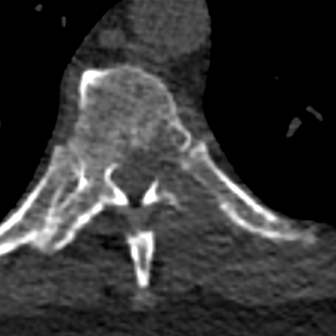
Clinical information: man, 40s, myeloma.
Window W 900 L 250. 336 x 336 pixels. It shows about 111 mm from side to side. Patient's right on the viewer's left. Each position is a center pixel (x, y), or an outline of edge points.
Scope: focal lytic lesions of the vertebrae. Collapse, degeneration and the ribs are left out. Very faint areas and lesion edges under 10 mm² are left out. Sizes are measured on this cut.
Axial CT slice, enlarged on the vertebra, conventional image; non-contrast, dual-layer spectral CT.
Region: thoracic spine.
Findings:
Focal osteolytic lesion, 6 mm, at center (92, 137). 24 mm focal osteolytic lesion, outline (160, 125) (163, 127) (163, 137) (167, 140) (164, 144) (174, 146) (178, 154) (175, 159) (178, 166) (175, 170) (175, 181) (170, 189) (161, 187) (161, 168) (156, 160) (129, 159) (123, 138) (126, 134) (129, 148) (147, 151).
Total: two focal osteolytic lesions. Largest: 24 mm.